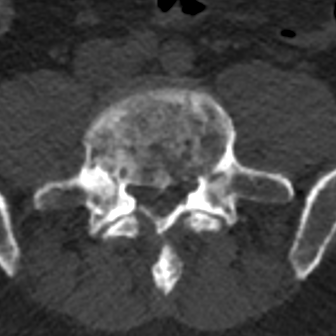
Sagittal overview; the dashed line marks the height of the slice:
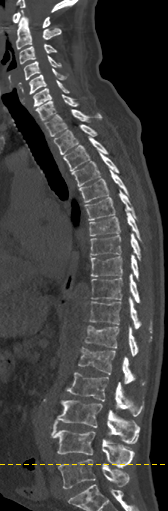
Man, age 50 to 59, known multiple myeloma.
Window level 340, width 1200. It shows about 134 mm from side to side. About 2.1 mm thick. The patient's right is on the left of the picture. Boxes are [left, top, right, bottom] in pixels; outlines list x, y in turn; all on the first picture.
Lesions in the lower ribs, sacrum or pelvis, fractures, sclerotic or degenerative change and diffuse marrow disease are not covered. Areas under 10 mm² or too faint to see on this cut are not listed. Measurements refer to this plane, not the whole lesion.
Top picture: transverse CT image centered on the spine, standard (polyenergetic) image; unenhanced low-dose dual-energy scan.
Levels in the slice: L4 and L5.
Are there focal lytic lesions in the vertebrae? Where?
Lytic lesion, 0.5 x 0.3 cm, at [125, 146, 135, 154]. 1.9 x 1.4 cm lytic lesion, in 5 parts (size of the first), outline [187, 141, 190, 142, 190, 160, 183, 163, 184, 170, 187, 171, 189, 167, 202, 168, 202, 172, 195, 175, 194, 182, 189, 182, 189, 178, 186, 175, 183, 175, 179, 180, 175, 180, 167, 172, 162, 161, 161, 152, 163, 148, 166, 149, 169, 155, 180, 157, 186, 148], [230, 176, 277, 194], [200, 131, 219, 154], [141, 157, 157, 182] and [193, 119, 202, 132]; mean about 70 HU.
Summary: two lytic lesions. The largest measures 1.9 x 1.4 cm.